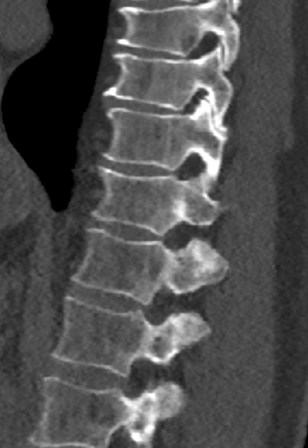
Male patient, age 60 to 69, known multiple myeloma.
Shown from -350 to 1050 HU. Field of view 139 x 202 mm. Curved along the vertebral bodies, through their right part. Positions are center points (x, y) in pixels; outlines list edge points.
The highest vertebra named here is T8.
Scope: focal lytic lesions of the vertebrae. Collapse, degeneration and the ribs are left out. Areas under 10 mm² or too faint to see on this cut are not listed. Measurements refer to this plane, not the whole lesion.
Spine CT, sagittal reformat, standard (polyenergetic) image; unenhanced low-dose dual-energy scan.
The image shows T8 to L2.
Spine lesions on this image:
- 6 by 4 mm lytic lesion, at center (160, 24).
- 7 by 4 mm lytic lesion, at center (187, 40).
- 13 by 6 mm lytic lesion, at center (145, 76); about 70 HU inside.
- 5 by 3 mm lytic lesion, at center (96, 256).